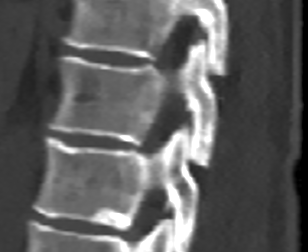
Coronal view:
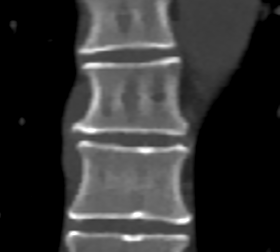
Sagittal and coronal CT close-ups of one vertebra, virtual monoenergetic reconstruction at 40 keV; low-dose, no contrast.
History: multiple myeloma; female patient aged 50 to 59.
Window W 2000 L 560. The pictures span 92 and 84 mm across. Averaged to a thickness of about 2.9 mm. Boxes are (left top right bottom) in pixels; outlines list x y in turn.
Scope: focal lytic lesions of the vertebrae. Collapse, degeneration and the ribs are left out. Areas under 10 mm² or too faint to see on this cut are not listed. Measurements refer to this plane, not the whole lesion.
Thoracic spine.
The pictures are centered on T9. Neighbors in view: T8, T10 and T11.
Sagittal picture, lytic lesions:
[{"label": "focal osteolytic lesion", "size": "9 by 7 mm", "location": "(75 77 100 102)"}]
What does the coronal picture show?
[{"label": "focal osteolytic lesion", "size": "5 by 4 mm", "location": "(118 15 130 31)"},
{"label": "focal osteolytic lesion", "size": "5 by 2 mm", "location": "(102 98 110 115)"},
{"label": "focal osteolytic lesion", "size": "9 by 5 mm", "location": "(121 80 138 110)"},
{"label": "focal osteolytic lesion", "size": "8 by 4 mm", "location": "(151 77 166 102)"}]
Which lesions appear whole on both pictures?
Sagittal (75 77 100 102) matches coronal (151 77 166 102); AP 8 mm, transverse 5 mm, craniocaudal 8 mm.